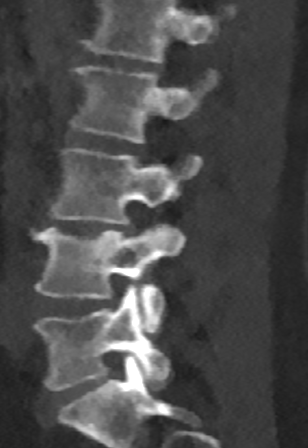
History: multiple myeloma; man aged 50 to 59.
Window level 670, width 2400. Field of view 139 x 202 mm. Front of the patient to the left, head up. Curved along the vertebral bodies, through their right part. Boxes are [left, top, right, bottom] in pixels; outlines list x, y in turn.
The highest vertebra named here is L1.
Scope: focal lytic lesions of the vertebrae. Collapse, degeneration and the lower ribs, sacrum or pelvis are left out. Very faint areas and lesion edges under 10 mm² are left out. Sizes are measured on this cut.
Sagittal CT reformat of the spine, monoenergetic 40 keV image; low-dose, no contrast.
Vertebrae in view: L1 to L5.
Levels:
L1: [83, 0, 216, 62]; L2: [71, 66, 218, 142]; L3: [50, 148, 200, 223]; L4: [32, 224, 185, 332]; L5: [33, 287, 170, 390]
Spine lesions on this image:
6 x 3 mm focal osteolytic lesion, at [104, 181, 113, 192]. 9 x 6 mm focal osteolytic lesion, at [117, 251, 135, 263].
Total: two focal osteolytic lesions. The largest measures 9 x 6 mm.